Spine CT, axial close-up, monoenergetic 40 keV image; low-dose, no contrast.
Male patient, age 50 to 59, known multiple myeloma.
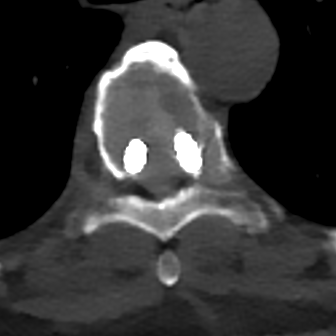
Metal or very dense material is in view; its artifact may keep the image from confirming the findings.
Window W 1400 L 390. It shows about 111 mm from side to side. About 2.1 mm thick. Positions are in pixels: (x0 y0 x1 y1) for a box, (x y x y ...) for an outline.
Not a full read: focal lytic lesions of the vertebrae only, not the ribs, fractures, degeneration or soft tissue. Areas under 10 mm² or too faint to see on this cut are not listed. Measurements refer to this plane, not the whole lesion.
Region: thoracic spine.
Levels in the slice: T5 and T6.
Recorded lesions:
No lytic lesion is recorded on this cut.